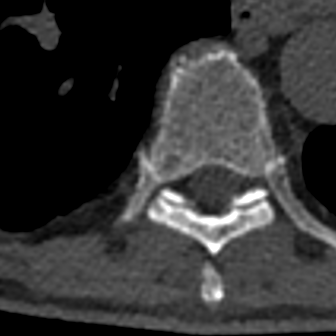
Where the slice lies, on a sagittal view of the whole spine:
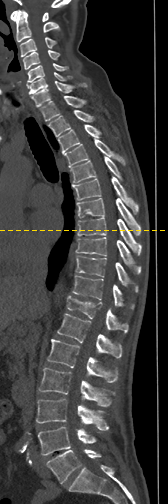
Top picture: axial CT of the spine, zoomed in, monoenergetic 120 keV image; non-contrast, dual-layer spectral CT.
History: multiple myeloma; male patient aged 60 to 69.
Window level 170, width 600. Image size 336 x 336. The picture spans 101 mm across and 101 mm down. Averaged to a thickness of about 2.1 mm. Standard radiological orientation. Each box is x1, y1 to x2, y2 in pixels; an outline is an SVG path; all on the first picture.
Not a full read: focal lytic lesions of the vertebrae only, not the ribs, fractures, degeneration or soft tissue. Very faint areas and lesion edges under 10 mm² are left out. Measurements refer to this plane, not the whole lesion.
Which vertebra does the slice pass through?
The slice cuts parts of T7, T8 and T9.
Vertebra: x1=148 y1=50 x2=274 y2=252.
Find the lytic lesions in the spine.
6 by 5 mm osteolytic lesion, at x1=164 y1=155 x2=179 y2=170.